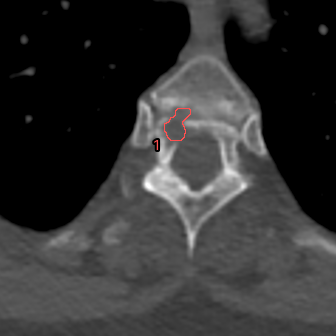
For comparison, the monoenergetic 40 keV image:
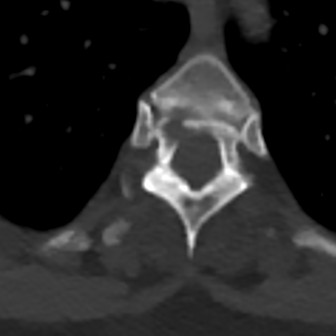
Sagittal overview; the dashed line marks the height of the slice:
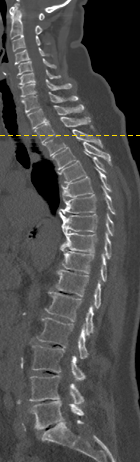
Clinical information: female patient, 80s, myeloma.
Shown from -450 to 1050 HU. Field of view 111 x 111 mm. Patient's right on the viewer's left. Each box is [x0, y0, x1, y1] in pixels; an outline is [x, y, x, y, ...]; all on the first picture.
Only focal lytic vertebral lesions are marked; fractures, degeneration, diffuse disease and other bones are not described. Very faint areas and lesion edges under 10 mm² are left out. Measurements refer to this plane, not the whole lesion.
First image: axial CT slice, enlarged on the vertebra, conventional image; non-contrast, dual-layer spectral CT.
The slice cuts parts of T3 and T4.
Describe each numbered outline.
1. Focal lytic lesion, 12 x 7 mm, at [165, 109, 189, 139].